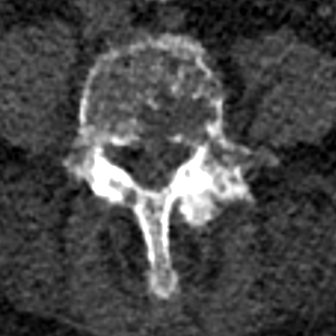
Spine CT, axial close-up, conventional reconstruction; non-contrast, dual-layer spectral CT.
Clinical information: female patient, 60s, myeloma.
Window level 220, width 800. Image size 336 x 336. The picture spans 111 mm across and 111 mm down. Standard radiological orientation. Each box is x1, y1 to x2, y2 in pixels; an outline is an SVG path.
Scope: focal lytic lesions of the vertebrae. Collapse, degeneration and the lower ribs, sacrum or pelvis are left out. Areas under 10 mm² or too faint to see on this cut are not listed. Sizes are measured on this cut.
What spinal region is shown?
The slice lies in the lumbar spine.
Vertebra: x1=63 y1=36 x2=274 y2=296.
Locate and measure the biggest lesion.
Osteolytic lesion, 26 x 19 mm, seen as 2 separate areas, of which the first was measured, outline M158 81H164L168 85V93L176 98L206 99L215 114L198 129L206 138H194L190 133H173L163 139L143 138L145 123L137 117L144 104L152 110L160 105L154 98L157 91L151 86Z and outline M147 48L167 51L176 57L180 62L176 71L170 73L161 56L151 62H144L139 54Z.